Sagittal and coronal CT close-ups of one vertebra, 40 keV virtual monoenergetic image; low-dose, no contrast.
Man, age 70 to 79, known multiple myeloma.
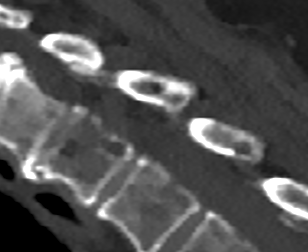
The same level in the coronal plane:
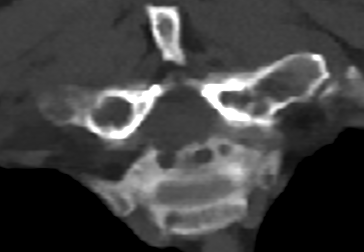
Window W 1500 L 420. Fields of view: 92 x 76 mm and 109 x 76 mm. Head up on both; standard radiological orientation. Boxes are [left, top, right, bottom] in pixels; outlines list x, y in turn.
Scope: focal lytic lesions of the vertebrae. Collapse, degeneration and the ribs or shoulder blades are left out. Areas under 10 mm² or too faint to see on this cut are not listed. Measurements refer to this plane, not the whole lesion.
Cervical and thoracic spine.
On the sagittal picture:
Osteolytic lesion, 6 x 5 mm, at [62, 140, 81, 157]. Osteolytic lesion, 5 x 4 mm, at [106, 142, 123, 155]. 8 x 5 mm osteolytic lesion, at [140, 202, 163, 217].
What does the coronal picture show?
11 x 8 mm osteolytic lesion, at [95, 99, 129, 126]. 6 x 5 mm osteolytic lesion, at [156, 151, 175, 168]. 6 x 4 mm osteolytic lesion, at [193, 149, 211, 164]. 5 x 3 mm osteolytic lesion, at [166, 213, 181, 225].
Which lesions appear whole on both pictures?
Sagittal [62, 140, 81, 157] matches coronal [156, 151, 175, 168].
The lesion at [106, 142, 123, 155] (sagittal) is the one at [193, 149, 211, 164] (coronal).
The lesion at [140, 202, 163, 217] (sagittal) is the one at [166, 213, 181, 225] (coronal).